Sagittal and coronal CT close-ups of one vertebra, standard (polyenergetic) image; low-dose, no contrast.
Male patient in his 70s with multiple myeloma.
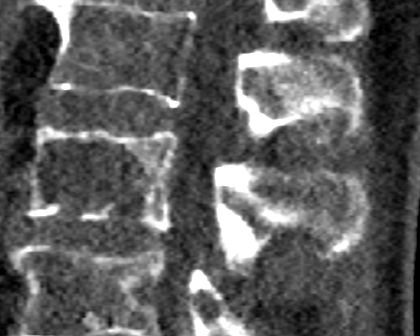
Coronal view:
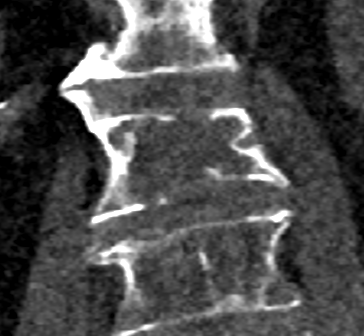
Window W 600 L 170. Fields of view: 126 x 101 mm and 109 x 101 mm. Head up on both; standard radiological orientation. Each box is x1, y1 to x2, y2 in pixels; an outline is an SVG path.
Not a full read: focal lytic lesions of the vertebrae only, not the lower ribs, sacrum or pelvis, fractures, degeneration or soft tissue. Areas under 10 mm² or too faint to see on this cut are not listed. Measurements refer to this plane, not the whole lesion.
Thoracic and lumbar spine.
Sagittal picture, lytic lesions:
Focal lytic lesion, 6 x 4 mm, at x1=176 y1=28 x2=188 y2=45. Focal lytic lesion, 7 x 5 mm, at x1=333 y1=114 x2=348 y2=136. 36 x 23 mm focal lytic lesion, outline M69 138L104 140L123 146L133 156L131 172L143 171L134 181V188L143 193L136 218L119 216L113 203H90L76 212L65 199L44 200L37 177V165L46 154L44 144Z. Focal lytic lesion, partly visible, outline M47 276L66 283H72L83 276L88 277L90 285L84 292L74 296L85 310L82 322L87 330L81 335L38 333L40 303L47 294L43 280Z. 7 x 6 mm focal lytic lesion, outline M145 282L153 283V303L150 305L142 304L135 294V288Z.
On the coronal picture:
Focal lytic lesion, 38 x 24 mm, outline M180 116L204 124L231 119L234 128L228 147L247 159L250 171L226 173L216 164L206 165L192 181L173 186L168 193L158 192L149 203L141 201L130 192L138 131L151 119L169 122Z. 24 x 19 mm focal lytic lesion, seen as 2 separate areas, of which the first was measured, outline M144 257H156L161 264L175 265L181 272L190 265H201L207 275L205 298L209 304L202 311L175 318L152 319L151 307L157 298L148 285L138 281Z and outline M243 224L260 230L257 238L260 256L250 266L242 259L231 274V286L227 291H223L210 275L216 269V261L209 256L206 244L213 229L227 230Z. 7 x 6 mm focal lytic lesion, outline M274 283L282 285L280 293L288 297V300L277 303L268 301L266 293Z.
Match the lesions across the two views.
The lesion at x1=37 y1=138 x2=143 y2=218 (sagittal) is the one at x1=130 y1=116 x2=250 y2=203 (coronal): 32 mm front to back, 36 mm side to side, 26 mm tall.